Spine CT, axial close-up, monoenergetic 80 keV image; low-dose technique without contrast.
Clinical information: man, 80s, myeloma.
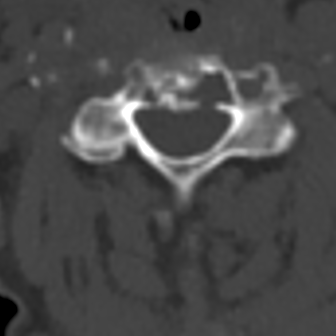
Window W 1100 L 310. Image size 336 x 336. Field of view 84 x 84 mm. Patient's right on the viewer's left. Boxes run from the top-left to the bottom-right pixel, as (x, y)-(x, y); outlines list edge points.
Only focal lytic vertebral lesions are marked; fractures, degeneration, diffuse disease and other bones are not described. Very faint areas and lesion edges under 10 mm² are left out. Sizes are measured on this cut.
Cervical spine.
Levels in the slice: C3 and C4.
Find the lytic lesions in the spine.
| Label | Size on this cut | Position |
|---|---|---|
| osteolytic lesion | 1.3 x 0.8 cm | (177, 74)-(230, 107) |